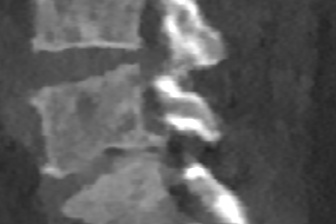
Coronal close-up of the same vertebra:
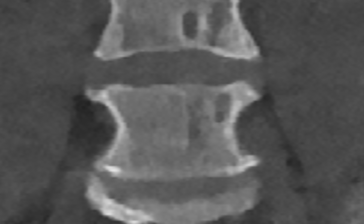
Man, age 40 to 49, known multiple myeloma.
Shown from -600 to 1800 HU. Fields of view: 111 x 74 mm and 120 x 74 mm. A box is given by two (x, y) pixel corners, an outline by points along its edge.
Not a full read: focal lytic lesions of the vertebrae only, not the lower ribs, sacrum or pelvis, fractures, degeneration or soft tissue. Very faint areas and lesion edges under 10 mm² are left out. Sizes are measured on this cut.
Sagittal and coronal CT close-ups of one vertebra, monoenergetic 40 keV image; non-contrast, dual-layer spectral CT.
Region: lumbar spine.
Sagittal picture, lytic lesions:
Partly shown focal lytic lesion, at (56, 0)-(65, 13). Focal lytic lesion, 10 by 6 mm, at (78, 92)-(97, 120). Focal lytic lesion, 5 by 3 mm, at (120, 119)-(133, 131).
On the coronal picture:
9 by 4 mm focal lytic lesion, at (183, 12)-(196, 38). Focal lytic lesion, partly shown, at (209, 0)-(229, 45). Focal lytic lesion, 15 by 3 mm, in 2 parts (size of the first), (189, 98)-(199, 141) and (215, 94)-(229, 121).